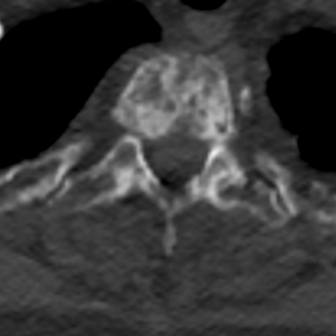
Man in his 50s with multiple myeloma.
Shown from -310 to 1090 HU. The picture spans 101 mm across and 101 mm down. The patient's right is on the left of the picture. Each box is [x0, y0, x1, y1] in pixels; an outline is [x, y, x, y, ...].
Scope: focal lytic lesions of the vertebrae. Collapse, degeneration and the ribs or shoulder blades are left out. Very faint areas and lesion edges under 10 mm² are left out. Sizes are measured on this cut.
Axial CT slice, enlarged on the vertebra, conventional image; unenhanced low-dose dual-energy scan.
The slice lies in the thoracic spine.
The slice cuts parts of T2 and T3.
Spine lesions on this image:
- 8 x 4 mm focal osteolytic lesion, at [146, 75, 162, 99].
- 9 x 5 mm focal osteolytic lesion, in 2 parts (size of the first), [176, 58, 194, 82] and [200, 64, 217, 83].
- 5 x 4 mm focal osteolytic lesion, at [117, 149, 132, 164].